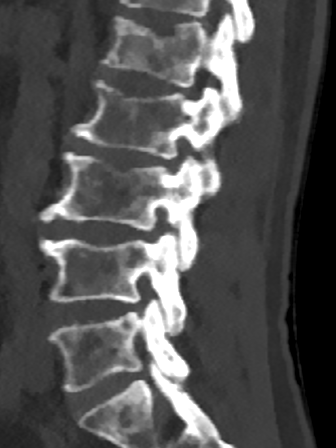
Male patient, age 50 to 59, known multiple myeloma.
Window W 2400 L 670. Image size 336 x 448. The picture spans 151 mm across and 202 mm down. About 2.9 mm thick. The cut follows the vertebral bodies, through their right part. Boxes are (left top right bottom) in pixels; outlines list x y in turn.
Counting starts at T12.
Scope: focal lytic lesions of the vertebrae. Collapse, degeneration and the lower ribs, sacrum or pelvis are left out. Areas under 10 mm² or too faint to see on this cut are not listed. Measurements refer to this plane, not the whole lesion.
Sagittal CT reformat of the spine, virtual monoenergetic reconstruction at 40 keV; unenhanced low-dose dual-energy scan.
The image shows T12 to L5.
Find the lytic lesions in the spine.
5 x 3 mm focal lytic lesion, at (120 42 128 50). Focal lytic lesion, 11 x 7 mm, at (147 55 170 70). Focal lytic lesion, 38 x 20 mm, outline (108 101 118 101 117 111 126 113 127 120 136 119 139 103 160 101 177 110 178 124 167 131 154 129 148 143 144 145 136 143 132 132 128 136 129 143 117 143 116 136 101 137 95 127 101 116 110 110 105 107). Focal lytic lesion, 27 x 22 mm, outline (92 164 99 164 105 171 109 172 117 181 115 184 117 188 127 187 129 189 129 205 127 207 121 207 116 212 101 211 94 215 83 214 90 210 92 204 95 205 100 201 100 198 95 194 96 189 102 183 99 178 90 180 87 176 85 183 80 183 80 172 86 172). Focal lytic lesion, 6 x 3 mm, at (143 185 156 191). 30 x 19 mm focal lytic lesion, seen as 2 separate areas, of which the first was measured, outline (71 251 79 252 81 258 88 257 87 251 99 255 113 253 116 263 115 277 98 278 88 284 76 282 71 286 74 294 63 295 65 284 68 283 66 280 67 256) and (126 248 142 267). 26 x 22 mm focal lytic lesion, outline (91 328 102 341 101 345 93 351 96 356 100 358 103 352 110 348 116 348 116 352 110 358 101 358 100 368 95 370 95 375 91 375 84 383 78 384 74 374 80 373 81 370 73 366 70 349 65 344 63 337 70 340 74 345 84 332 88 332).
Summary: seven focal lytic lesions. The largest measures 38 x 20 mm.